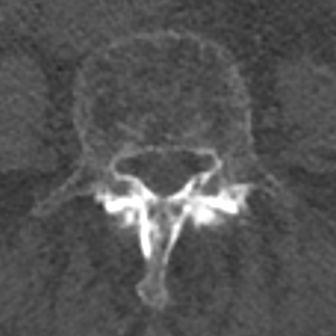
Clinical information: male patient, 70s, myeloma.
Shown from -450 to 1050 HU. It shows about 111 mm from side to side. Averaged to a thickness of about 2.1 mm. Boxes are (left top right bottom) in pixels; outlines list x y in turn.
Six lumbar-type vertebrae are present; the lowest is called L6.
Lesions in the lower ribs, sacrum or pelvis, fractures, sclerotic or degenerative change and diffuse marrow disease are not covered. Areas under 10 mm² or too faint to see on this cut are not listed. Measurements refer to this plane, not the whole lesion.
Spine CT, axial close-up, conventional image; low-dose, no contrast.
The slice lies in the lumbar spine.
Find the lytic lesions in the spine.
| Finding | Size | Location |
|---|---|---|
| lytic lesion | 7 x 4 mm | (76 169 93 188) |
| lytic lesion | 31 x 20 mm | in 2 parts (size of the first), outline (97 61 110 66 121 88 127 86 131 95 140 101 149 99 154 107 150 112 141 115 133 112 125 120 115 122 122 137 114 143 115 150 110 155 106 146 106 135 94 122 94 108 97 99 108 90 98 83 102 77 109 77 112 72 95 73 94 64) and (134 68 170 85) |
| lytic lesion | 15 x 9 mm | (144 114 184 144) |
| lytic lesion | 11 x 9 mm | (168 39 199 67) |
| lytic lesion | 5 x 3 mm | (180 80 191 91) |
| lytic lesion | 10 x 7 mm | (203 101 228 128) |